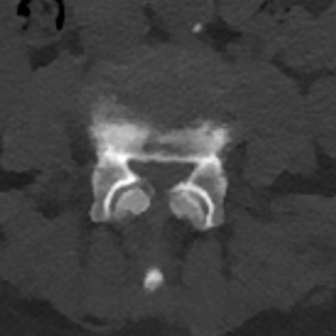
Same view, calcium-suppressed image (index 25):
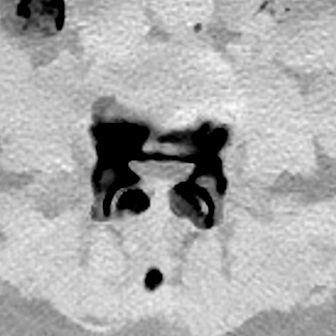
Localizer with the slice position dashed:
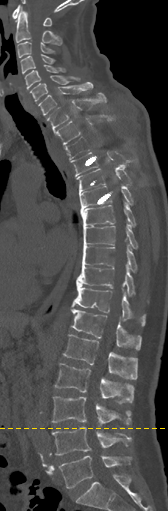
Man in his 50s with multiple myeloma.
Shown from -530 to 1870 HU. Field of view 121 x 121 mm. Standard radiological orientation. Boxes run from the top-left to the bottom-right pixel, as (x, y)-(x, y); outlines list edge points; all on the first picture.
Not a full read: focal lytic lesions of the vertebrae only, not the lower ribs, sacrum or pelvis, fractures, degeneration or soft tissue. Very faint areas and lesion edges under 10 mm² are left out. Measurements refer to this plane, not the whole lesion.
First image: axial CT slice, enlarged on the vertebra, virtual monoenergetic reconstruction at 40 keV; non-contrast, dual-layer spectral CT.
The slice cuts parts of L3 and L4.
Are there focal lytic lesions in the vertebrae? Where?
No lytic lesion is recorded on this cut.